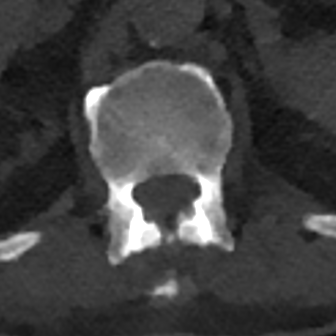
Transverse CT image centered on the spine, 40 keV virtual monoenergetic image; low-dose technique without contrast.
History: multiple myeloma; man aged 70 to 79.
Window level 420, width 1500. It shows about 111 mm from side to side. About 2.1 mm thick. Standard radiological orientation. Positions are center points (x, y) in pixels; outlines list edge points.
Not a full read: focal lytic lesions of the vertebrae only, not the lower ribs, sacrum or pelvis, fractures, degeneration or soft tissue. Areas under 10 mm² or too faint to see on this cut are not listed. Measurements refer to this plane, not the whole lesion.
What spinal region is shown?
Thoracic and lumbar spine.
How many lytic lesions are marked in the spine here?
No lytic lesion was outlined on this cut.